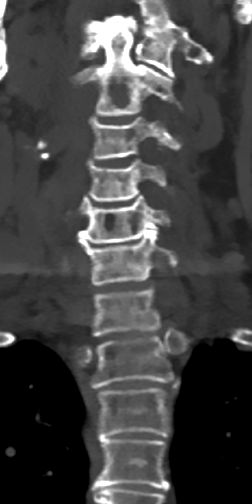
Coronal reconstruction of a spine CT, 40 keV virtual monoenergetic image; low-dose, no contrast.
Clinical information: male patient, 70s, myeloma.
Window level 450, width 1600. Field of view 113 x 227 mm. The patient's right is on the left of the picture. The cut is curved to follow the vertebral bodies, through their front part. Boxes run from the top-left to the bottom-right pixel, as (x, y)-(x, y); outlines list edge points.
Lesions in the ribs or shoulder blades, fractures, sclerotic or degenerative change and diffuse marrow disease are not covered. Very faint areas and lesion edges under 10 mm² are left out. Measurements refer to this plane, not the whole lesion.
Vertebrae in view: C1 to T4.
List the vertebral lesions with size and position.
15 x 11 mm focal lytic lesion, at (107, 77)-(131, 108). 5 x 4 mm focal lytic lesion, at (127, 129)-(136, 139). Focal lytic lesion, 10 x 6 mm, at (103, 213)-(115, 234). Focal lytic lesion, 10 x 6 mm, at (127, 211)-(141, 233). Focal lytic lesion, 11 x 8 mm, seen as 2 separate areas, of which the first was measured, (101, 257)-(119, 278) and (122, 251)-(142, 266). Focal lytic lesion, 8 x 4 mm, at (98, 319)-(115, 328). 6 x 3 mm focal lytic lesion, at (138, 298)-(145, 309). Focal lytic lesion, 7 x 5 mm, at (105, 347)-(116, 359). 6 x 4 mm focal lytic lesion, at (155, 364)-(167, 372). 8 x 3 mm focal lytic lesion, at (110, 398)-(117, 414). 9 x 7 mm focal lytic lesion, at (144, 445)-(159, 462). Partly visible focal lytic lesion, at (135, 497)-(154, 503).
Total: twelve focal lytic lesions.